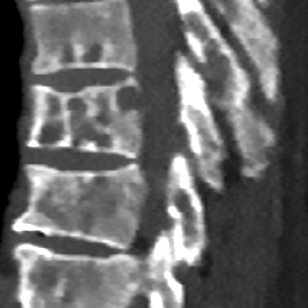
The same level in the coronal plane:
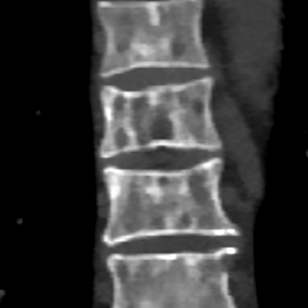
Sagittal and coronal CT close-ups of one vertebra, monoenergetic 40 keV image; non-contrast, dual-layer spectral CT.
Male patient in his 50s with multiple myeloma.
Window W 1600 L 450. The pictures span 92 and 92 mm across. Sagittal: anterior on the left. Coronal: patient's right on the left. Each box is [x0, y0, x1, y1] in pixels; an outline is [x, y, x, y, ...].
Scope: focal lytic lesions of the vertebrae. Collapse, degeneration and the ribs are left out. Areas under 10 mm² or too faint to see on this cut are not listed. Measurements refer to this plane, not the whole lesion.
Thoracic spine.
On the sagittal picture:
5 by 4 mm lytic lesion, at [61, 45, 73, 61].
6 by 4 mm lytic lesion, at [84, 45, 100, 61].
18 by 10 mm lytic lesion, in 3 parts (size of the first), outline [73, 98, 82, 99, 86, 106, 86, 111, 79, 121, 89, 123, 95, 131, 108, 135, 107, 145, 98, 145, 92, 139, 83, 140, 78, 145, 74, 144, 80, 123, 71, 121, 67, 103], outline [54, 120, 63, 124, 59, 139, 53, 143, 42, 143, 41, 130] and [48, 98, 60, 113].
6 by 4 mm lytic lesion, at [97, 106, 109, 125].
8 by 7 mm lytic lesion, outline [125, 86, 134, 87, 140, 94, 141, 104, 137, 109, 120, 109, 116, 94].
11 by 6 mm lytic lesion, in 2 parts (size of the first), outline [48, 191, 50, 194, 47, 202, 63, 214, 65, 223, 46, 216, 38, 208, 41, 196] and [81, 214, 92, 231].
8 by 7 mm lytic lesion, in 2 parts (size of the first), outline [45, 264, 52, 266, 56, 271, 56, 283, 46, 291, 39, 289, 38, 284, 30, 277, 32, 274, 39, 276, 41, 267] and [61, 291, 73, 307].
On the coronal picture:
5 by 4 mm lytic lesion, at [172, 42, 184, 57].
16 by 12 mm lytic lesion, in 2 parts (size of the first), outline [134, 98, 144, 98, 148, 104, 162, 106, 165, 109, 165, 115, 171, 122, 171, 138, 150, 139, 145, 144, 138, 143, 137, 132, 130, 123, 129, 116, 133, 111, 130, 103] and [114, 96, 124, 112].
5 by 4 mm lytic lesion, at [114, 130, 126, 146].
9 by 4 mm lytic lesion, at [179, 92, 204, 112].
9 by 5 mm lytic lesion, outline [192, 174, 204, 175, 203, 186, 207, 193, 204, 202, 199, 203, 195, 200, 189, 186, 189, 177].
10 by 5 mm lytic lesion, outline [228, 254, 233, 257, 229, 270, 202, 269, 205, 260, 217, 262].
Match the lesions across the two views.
Sagittal [97, 106, 109, 125] matches coronal [114, 130, 126, 146]; AP 4 mm, transverse 4 mm, craniocaudal 6 mm.